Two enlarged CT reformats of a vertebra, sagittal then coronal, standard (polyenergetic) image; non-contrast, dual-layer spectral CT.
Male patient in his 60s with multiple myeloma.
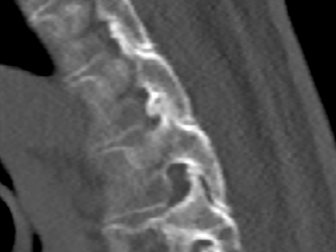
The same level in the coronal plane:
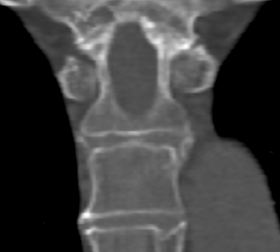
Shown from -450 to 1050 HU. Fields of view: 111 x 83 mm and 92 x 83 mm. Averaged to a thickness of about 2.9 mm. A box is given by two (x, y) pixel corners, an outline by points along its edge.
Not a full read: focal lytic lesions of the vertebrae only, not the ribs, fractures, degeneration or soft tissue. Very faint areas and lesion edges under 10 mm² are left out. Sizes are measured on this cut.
The pictures show the thoracic spine.
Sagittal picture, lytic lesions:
- 10 mm lytic lesion, at (118, 103)-(143, 128); about 60 HU inside.
- 7 mm lytic lesion, at (146, 179)-(162, 198).
- Partly shown lytic lesion, at (128, 229)-(168, 251); about 30 HU inside.
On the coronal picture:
7 mm lytic lesion, at (168, 104)-(184, 125).
Partly shown lytic lesion, at (164, 240)-(174, 251).
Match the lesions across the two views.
The lesion at (118, 103)-(143, 128) (sagittal) is the one at (168, 104)-(184, 125) (coronal): 8 mm front to back, 5 mm side to side, 8 mm tall.